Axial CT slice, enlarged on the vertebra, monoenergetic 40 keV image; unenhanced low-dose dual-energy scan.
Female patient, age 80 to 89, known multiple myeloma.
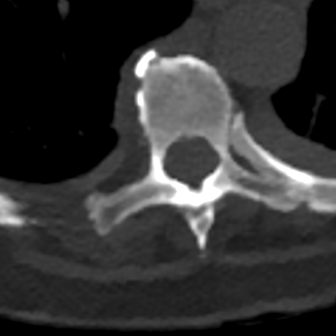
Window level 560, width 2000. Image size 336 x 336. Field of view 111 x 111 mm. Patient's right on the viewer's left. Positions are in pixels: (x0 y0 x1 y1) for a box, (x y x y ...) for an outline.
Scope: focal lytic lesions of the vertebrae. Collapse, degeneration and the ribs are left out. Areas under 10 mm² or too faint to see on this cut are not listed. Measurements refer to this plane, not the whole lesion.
The slice lies in the thoracic spine.
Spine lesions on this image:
No lytic lesion was outlined on this cut.